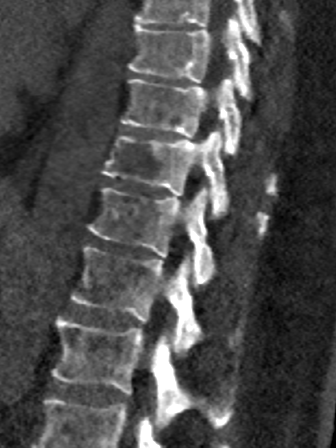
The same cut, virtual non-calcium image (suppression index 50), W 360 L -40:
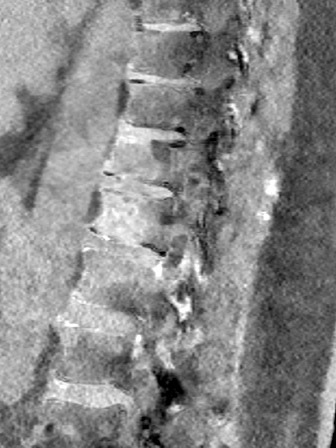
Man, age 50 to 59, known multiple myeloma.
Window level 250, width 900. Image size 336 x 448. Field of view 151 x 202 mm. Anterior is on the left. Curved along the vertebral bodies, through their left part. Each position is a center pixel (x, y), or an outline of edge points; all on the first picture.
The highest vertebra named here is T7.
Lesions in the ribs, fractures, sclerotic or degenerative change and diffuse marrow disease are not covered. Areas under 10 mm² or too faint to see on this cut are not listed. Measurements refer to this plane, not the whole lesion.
Top picture: sagittal CT reformat of the spine, conventional image; low-dose technique without contrast.
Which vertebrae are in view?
Levels shown: T7 to L2.
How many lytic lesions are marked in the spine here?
Five focal osteolytic lesions.
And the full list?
Focal osteolytic lesion, 6 x 3 mm, at center (175, 121).
Focal osteolytic lesion, 22 x 16 mm, outline (125, 143) (148, 144) (151, 154) (163, 165) (159, 174) (149, 179) (145, 176) (117, 171) (114, 166) (116, 164) (115, 155); mean about 30 HU.
Focal osteolytic lesion, 9 x 7 mm, at center (71, 337); mean about 20 HU.
Focal osteolytic lesion, 10 x 7 mm, seen as 2 separate areas, of which the first was measured, center (97, 343) and center (117, 348); mean about 10 HU.
Focal osteolytic lesion, 8 x 5 mm, at center (69, 430).